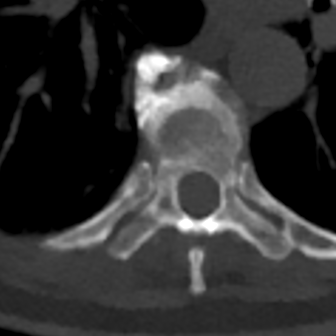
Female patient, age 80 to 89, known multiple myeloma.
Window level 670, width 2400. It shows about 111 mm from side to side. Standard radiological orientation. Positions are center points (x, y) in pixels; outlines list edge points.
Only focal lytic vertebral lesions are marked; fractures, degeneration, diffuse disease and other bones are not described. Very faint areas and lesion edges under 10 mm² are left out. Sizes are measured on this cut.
Transverse CT image centered on the spine, virtual monoenergetic reconstruction at 40 keV; low-dose, no contrast.
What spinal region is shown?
The slice lies in the thoracic spine.
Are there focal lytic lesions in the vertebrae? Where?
No focal lytic lesion is marked on this image.